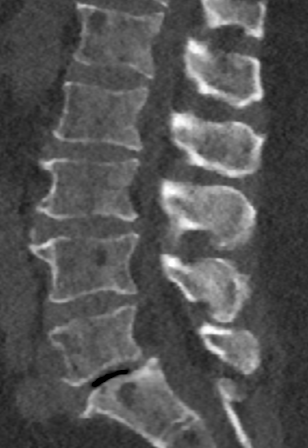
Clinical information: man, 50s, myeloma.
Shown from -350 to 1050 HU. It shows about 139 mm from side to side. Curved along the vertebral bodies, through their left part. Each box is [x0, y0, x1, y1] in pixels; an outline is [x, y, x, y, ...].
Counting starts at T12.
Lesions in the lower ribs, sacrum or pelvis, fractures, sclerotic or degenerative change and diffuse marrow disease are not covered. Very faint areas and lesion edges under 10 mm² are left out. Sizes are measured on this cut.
Spine CT, sagittal reformat, standard (polyenergetic) image; non-contrast, dual-layer spectral CT.
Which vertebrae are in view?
The image shows T12 to L5.
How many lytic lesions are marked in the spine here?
Four osteolytic lesions.
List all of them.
- Osteolytic lesion, 10 by 8 mm, at [88, 12, 105, 33]; about 0 HU inside.
- Osteolytic lesion, 8 by 6 mm, at [60, 258, 76, 270].
- Osteolytic lesion, 9 by 7 mm, at [90, 246, 106, 266]; about -10 HU inside.
- Osteolytic lesion, 12 by 5 mm, at [56, 334, 79, 351].